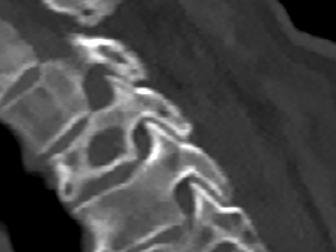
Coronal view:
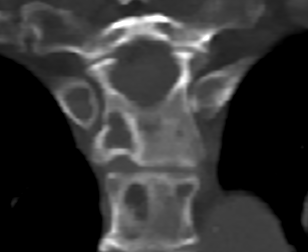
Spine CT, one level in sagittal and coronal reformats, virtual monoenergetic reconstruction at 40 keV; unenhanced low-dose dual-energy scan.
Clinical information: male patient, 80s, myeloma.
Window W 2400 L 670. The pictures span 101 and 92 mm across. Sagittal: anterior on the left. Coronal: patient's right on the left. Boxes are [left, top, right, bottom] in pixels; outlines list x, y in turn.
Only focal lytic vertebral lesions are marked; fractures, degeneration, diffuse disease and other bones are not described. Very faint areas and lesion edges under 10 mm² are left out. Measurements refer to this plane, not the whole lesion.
Thoracic spine.
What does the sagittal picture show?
1.4 x 0.9 cm focal lytic lesion, at [88, 127, 123, 166].
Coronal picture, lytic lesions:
- 1.2 x 0.8 cm focal lytic lesion, at [105, 113, 130, 148].
- 1.1 x 0.6 cm focal lytic lesion, at [125, 183, 147, 220].
- 0.5 x 0.4 cm focal lytic lesion, at [177, 183, 192, 197].
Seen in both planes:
The lesion at [88, 127, 123, 166] (sagittal) is the one at [105, 113, 130, 148] (coronal).